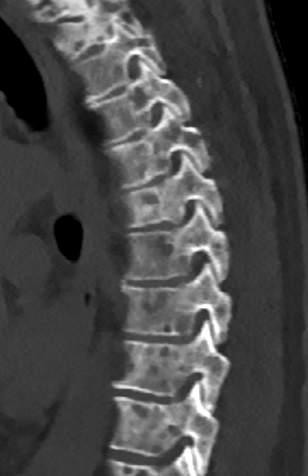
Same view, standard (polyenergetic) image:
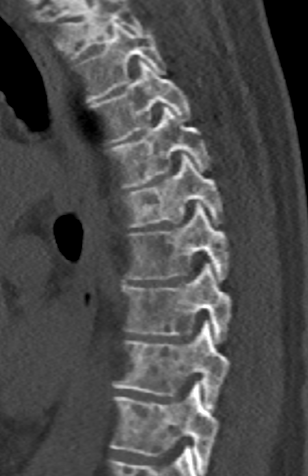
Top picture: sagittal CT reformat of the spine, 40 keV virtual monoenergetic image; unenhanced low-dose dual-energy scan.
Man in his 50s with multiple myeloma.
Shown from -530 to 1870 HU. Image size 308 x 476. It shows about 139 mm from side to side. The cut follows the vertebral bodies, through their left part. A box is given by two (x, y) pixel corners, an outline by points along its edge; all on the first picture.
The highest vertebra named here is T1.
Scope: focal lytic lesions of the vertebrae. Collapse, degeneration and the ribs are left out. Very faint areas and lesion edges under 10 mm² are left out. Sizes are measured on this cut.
Vertebrae in view: T1 to T11.
Recorded lesions:
Focal lytic lesion, 0.4 x 0.3 cm, at (114, 65)-(121, 74). Focal lytic lesion, 0.9 x 0.5 cm, at (119, 109)-(133, 124). 0.9 x 0.7 cm focal lytic lesion, at (129, 88)-(146, 106). 0.5 x 0.3 cm focal lytic lesion, at (158, 160)-(167, 166). Focal lytic lesion, 0.6 x 0.3 cm, at (145, 196)-(157, 202). 1.0 x 0.9 cm focal lytic lesion, at (152, 236)-(172, 258). Focal lytic lesion, 1.3 x 0.7 cm, at (142, 292)-(167, 314). 0.5 x 0.5 cm focal lytic lesion, at (177, 321)-(187, 331). Focal lytic lesion, 0.7 x 0.5 cm, in 2 parts (size of the first), (149, 365)-(163, 375) and (160, 347)-(167, 356). Focal lytic lesion, 0.8 x 0.4 cm, in 2 parts (size of the first), (132, 405)-(146, 415) and (152, 446)-(161, 452).
Total: ten focal lytic lesions. Largest: 1.3 x 0.7 cm.